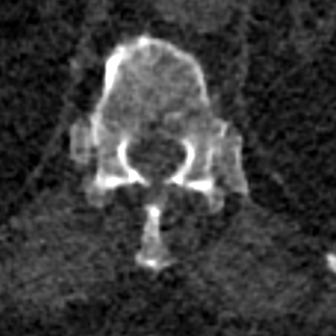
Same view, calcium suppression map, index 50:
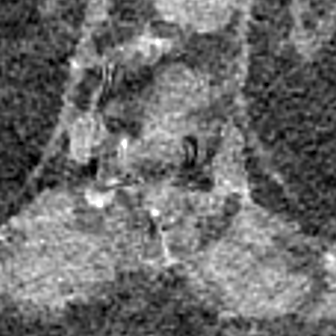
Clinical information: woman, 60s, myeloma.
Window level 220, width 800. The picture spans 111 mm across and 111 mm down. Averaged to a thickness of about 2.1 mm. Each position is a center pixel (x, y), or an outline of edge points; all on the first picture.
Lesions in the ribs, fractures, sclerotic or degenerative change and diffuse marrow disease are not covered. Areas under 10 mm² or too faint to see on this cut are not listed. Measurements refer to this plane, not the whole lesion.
First image: axial CT of the spine, zoomed in, conventional reconstruction; low-dose, no contrast.
The slice lies in the thoracic spine.
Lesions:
7 x 5 mm focal osteolytic lesion, at center (115, 109).
Summary: one focal osteolytic lesion.